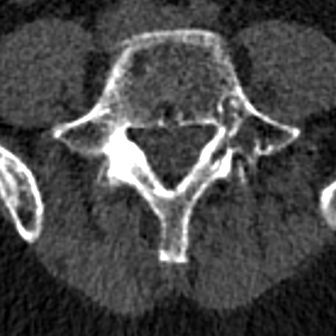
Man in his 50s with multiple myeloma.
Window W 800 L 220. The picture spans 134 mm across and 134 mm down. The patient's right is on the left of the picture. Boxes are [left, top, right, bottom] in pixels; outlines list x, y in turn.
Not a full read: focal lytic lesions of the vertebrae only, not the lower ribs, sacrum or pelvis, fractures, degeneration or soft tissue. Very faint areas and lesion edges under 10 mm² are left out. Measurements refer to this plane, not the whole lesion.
Axial CT slice, enlarged on the vertebra, standard (polyenergetic) image; low-dose, no contrast.
Region: lumbar spine.
Lesions:
12 x 6 mm focal osteolytic lesion, at [132, 50, 148, 76]; mean about -30 HU.
11 x 5 mm focal osteolytic lesion, at [162, 104, 177, 127].
13 x 5 mm focal osteolytic lesion, at [247, 116, 276, 137]; mean about -100 HU.